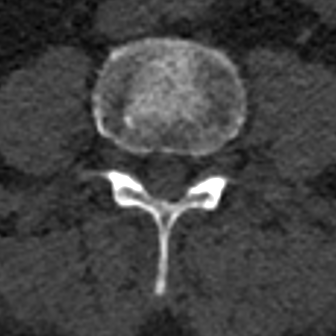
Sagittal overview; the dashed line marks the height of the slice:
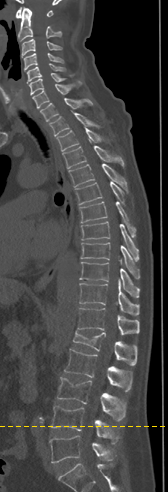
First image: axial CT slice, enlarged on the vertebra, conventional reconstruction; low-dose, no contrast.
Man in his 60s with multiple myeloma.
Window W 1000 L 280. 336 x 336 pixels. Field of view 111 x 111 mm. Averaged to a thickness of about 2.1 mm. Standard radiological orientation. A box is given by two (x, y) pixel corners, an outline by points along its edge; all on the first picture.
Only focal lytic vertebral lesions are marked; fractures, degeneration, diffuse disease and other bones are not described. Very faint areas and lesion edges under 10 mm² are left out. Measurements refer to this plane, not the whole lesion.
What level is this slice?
Level: L4.
The vertebra's cross-section is at (92, 38)-(246, 294).
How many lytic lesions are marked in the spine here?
Two lytic lesions.
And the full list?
0.6 x 0.4 cm lytic lesion, at (112, 100)-(123, 116).
0.8 x 0.3 cm lytic lesion, at (162, 135)-(185, 145).